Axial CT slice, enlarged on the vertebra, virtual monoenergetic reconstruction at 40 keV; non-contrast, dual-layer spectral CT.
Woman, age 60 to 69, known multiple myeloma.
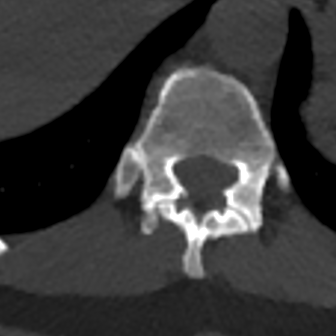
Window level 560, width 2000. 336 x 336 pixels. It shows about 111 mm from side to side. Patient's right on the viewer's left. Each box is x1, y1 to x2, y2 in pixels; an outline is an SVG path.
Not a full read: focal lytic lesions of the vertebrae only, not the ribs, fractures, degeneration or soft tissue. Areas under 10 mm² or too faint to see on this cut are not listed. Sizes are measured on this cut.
Thoracic spine.
The slice cuts parts of T11 and T12.
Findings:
No lytic lesion was outlined on this cut.